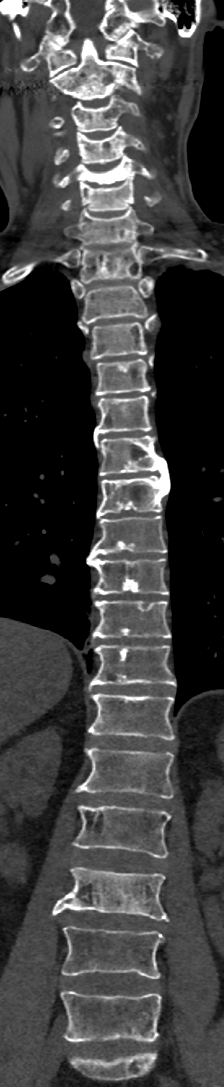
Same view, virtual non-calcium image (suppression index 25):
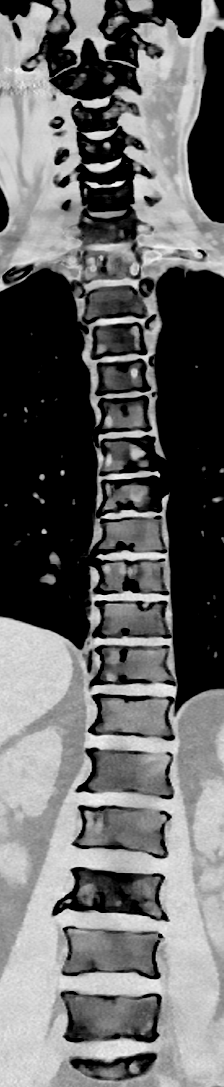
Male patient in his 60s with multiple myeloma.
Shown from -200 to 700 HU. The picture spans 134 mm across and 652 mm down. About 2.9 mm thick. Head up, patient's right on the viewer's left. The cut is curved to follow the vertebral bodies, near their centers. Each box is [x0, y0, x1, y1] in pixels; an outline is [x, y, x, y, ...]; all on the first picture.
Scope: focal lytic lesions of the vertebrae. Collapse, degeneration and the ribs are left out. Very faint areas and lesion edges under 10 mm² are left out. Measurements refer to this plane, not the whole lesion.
First image: spine CT, coronal reformat, conventional reconstruction; low-dose technique without contrast.
Vertebrae in view: C1 to L5.
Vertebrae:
C1: [21, 30, 162, 76]
C2: [50, 38, 140, 99]
C3: [50, 95, 138, 132]
C4: [55, 127, 144, 163]
C5: [56, 155, 152, 187]
C6: [61, 179, 159, 211]
C7: [65, 207, 153, 244]
T1: [81, 243, 141, 283]
T2: [82, 286, 147, 323]
T3: [90, 323, 146, 358]
T4: [95, 359, 150, 394]
T5: [95, 396, 151, 434]
T6: [100, 436, 167, 475]
T7: [97, 474, 169, 515]
T8: [88, 516, 166, 559]
T9: [87, 558, 167, 593]
T10: [92, 602, 171, 638]
T11: [90, 645, 176, 686]
T12: [89, 694, 174, 739]
L1: [76, 749, 172, 797]
L2: [73, 806, 169, 857]
L3: [53, 868, 167, 921]
L4: [63, 927, 163, 978]
L5: [61, 991, 161, 1041]
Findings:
Focal lytic lesion, 6 by 4 mm, at [104, 74, 112, 81].
Focal lytic lesion, 11 by 4 mm, at [103, 108, 118, 119]; mean about 100 HU.
Focal lytic lesion, 5 by 4 mm, at [103, 142, 109, 148].
Focal lytic lesion, 7 by 4 mm, at [89, 258, 95, 268].
Focal lytic lesion, 7 by 5 mm, at [130, 263, 138, 274].
Focal lytic lesion, 6 by 5 mm, at [97, 345, 105, 352].
Focal lytic lesion, 11 by 5 mm, at [131, 326, 139, 343].
Focal lytic lesion, 7 by 4 mm, at [105, 415, 111, 426].
Focal lytic lesion, 7 by 3 mm, at [105, 454, 110, 465].
Focal lytic lesion, 10 by 8 mm, at [130, 445, 145, 460]; mean about 10 HU.
Focal lytic lesion, 10 by 8 mm, at [130, 486, 143, 501]; mean about 10 HU.
Focal lytic lesion, 5 by 4 mm, at [120, 566, 127, 572].
Focal lytic lesion, 7 by 4 mm, at [106, 673, 115, 680].
Focal lytic lesion, 15 by 11 mm, at [85, 812, 102, 832]; mean about -10 HU.
Focal lytic lesion, 13 by 9 mm, at [77, 884, 91, 905]; mean about 10 HU.